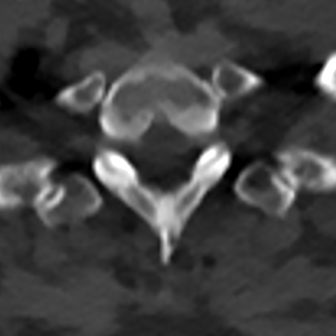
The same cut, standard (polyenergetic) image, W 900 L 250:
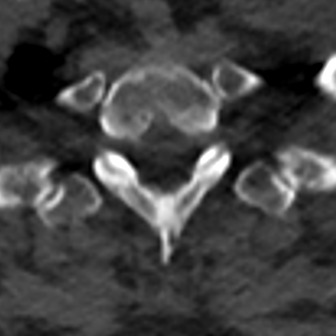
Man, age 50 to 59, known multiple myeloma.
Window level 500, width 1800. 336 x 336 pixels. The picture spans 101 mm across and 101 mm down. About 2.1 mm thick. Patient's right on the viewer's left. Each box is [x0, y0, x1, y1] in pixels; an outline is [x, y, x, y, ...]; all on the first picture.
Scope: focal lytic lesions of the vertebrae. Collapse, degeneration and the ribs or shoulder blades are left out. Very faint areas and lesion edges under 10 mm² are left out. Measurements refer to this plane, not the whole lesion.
First image: axial CT slice, enlarged on the vertebra, monoenergetic 40 keV image; low-dose, no contrast.
The slice lies in the thoracic spine.
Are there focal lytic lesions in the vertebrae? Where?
- Lytic lesion, 29 mm, outline [149, 77, 165, 83, 187, 80, 208, 97, 208, 104, 191, 102, 181, 108, 168, 99, 155, 99, 152, 105, 133, 112, 125, 120, 121, 110, 112, 104, 113, 96, 125, 84, 142, 83].